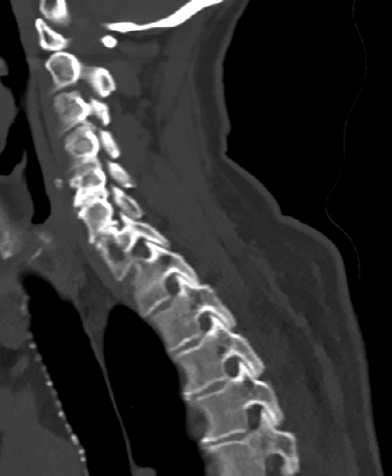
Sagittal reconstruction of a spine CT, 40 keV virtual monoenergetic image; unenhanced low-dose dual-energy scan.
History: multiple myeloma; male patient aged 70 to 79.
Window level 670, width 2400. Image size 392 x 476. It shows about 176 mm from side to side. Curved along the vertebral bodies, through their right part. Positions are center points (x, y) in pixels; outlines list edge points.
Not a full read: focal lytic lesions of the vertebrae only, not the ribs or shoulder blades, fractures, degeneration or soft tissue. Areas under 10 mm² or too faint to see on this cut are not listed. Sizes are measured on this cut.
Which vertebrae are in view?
Levels shown: C1 to T5.
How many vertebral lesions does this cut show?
One focal osteolytic lesion.
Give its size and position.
- Focal osteolytic lesion, 11 x 6 mm, at center (115, 249).